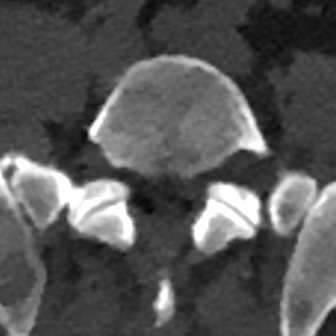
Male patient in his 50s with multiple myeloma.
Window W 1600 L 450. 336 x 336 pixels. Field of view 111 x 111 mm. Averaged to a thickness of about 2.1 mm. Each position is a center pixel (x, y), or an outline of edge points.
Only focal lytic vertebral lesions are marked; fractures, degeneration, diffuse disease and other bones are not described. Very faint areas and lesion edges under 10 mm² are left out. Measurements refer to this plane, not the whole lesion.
Spine CT, axial close-up, virtual monoenergetic reconstruction at 40 keV; unenhanced low-dose dual-energy scan.
Region: lumbar spine.
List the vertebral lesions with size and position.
No lytic lesion was outlined on this cut.